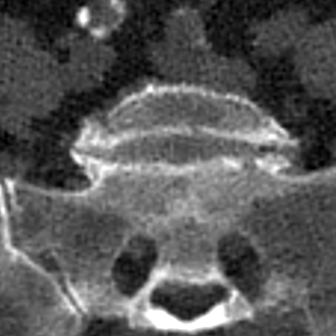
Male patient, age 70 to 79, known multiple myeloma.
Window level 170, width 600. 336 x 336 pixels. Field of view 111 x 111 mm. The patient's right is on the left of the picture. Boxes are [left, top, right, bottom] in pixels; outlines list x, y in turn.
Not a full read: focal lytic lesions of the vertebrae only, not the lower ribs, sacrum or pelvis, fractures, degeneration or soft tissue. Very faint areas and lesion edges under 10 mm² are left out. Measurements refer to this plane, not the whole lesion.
Spine CT, axial close-up, 120 keV virtual monoenergetic image; non-contrast, dual-layer spectral CT.
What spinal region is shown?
The slice lies in the lumbar spine.
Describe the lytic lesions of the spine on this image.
- 6 by 5 mm focal lytic lesion, at [91, 108, 107, 126].